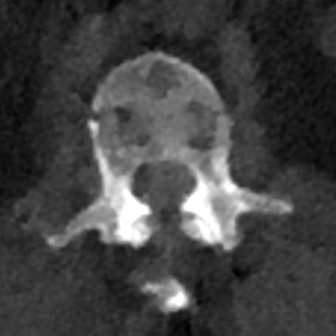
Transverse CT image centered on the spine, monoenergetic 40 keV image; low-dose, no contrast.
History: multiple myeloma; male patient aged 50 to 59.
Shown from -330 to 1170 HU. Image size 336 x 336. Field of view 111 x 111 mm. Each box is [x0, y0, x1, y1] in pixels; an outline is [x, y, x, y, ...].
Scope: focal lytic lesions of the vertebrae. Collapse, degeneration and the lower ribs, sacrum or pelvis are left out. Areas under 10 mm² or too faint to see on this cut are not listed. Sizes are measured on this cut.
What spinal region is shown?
Thoracic and lumbar spine.
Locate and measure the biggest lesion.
Focal lytic lesion, 12 x 8 mm, outline [156, 61, 165, 67, 161, 74, 171, 84, 162, 97, 161, 91, 156, 86, 146, 84, 146, 77].
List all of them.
- Focal lytic lesion, 7 x 4 mm, at [114, 108, 130, 121].
- Focal lytic lesion, 12 x 8 mm, outline [156, 61, 165, 67, 161, 74, 171, 84, 162, 97, 161, 91, 156, 86, 146, 84, 146, 77].
- Focal lytic lesion, 8 x 5 mm, seen as 2 separate areas, of which the first was measured, [188, 137, 212, 151] and [188, 102, 202, 118].